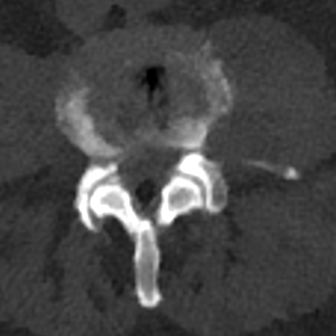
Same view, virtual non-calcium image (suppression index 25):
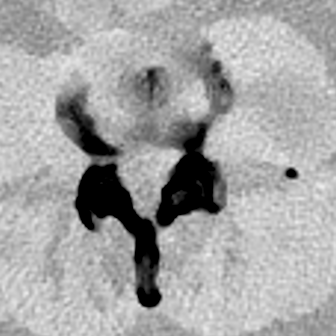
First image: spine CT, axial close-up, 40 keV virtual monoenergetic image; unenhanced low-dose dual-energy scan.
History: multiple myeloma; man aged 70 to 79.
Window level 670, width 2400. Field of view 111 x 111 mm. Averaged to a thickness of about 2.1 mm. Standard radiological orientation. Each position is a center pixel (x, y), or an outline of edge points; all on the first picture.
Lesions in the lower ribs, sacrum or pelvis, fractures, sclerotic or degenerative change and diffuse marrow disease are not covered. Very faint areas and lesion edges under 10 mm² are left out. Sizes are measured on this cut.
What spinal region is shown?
Lumbar spine.
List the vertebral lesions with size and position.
No lytic lesion was outlined on this cut.